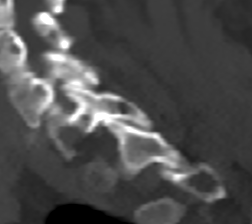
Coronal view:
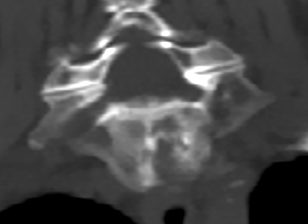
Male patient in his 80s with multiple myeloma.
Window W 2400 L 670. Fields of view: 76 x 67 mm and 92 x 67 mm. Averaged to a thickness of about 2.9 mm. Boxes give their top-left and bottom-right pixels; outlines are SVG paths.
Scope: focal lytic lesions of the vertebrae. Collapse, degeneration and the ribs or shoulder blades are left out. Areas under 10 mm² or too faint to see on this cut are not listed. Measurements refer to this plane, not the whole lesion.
Two enlarged CT reformats of a vertebra, sagittal then coronal, virtual monoenergetic reconstruction at 40 keV; low-dose, no contrast.
Region: cervical and thoracic spine.
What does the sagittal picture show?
Lytic lesion, 7 x 6 mm, outline M62 126H75L81 130L73 147L63 145L59 137V129Z.
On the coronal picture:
Lytic lesion, 7 x 6 mm, outline M98 126H103L111 137L110 145L100 147L93 142V131Z. Lytic lesion, 5 x 4 mm, in 2 parts (size of the first), x1=158 y1=138 x2=170 y2=151 and x1=157 y1=119 x2=174 y2=129.
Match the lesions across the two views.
Sagittal x1=59 y1=126 x2=81 y2=147 matches coronal x1=93 y1=126 x2=111 y2=147.